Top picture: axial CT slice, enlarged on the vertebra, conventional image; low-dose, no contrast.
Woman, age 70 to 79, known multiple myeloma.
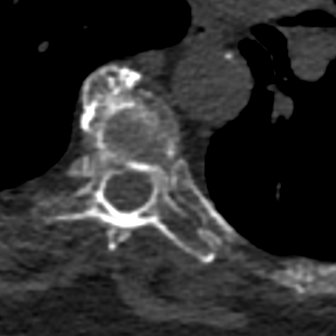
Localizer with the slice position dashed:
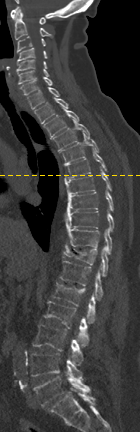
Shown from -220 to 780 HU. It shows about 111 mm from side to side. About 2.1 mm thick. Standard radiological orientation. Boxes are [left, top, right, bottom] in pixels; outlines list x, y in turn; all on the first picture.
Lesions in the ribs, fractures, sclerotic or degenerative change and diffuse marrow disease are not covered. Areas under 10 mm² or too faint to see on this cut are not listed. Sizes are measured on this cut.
Levels in the slice: T6 and T7.
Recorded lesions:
No lytic lesion is recorded on this cut.